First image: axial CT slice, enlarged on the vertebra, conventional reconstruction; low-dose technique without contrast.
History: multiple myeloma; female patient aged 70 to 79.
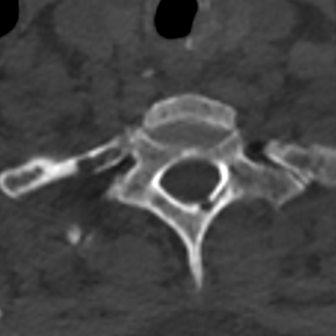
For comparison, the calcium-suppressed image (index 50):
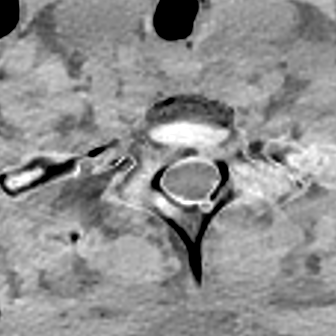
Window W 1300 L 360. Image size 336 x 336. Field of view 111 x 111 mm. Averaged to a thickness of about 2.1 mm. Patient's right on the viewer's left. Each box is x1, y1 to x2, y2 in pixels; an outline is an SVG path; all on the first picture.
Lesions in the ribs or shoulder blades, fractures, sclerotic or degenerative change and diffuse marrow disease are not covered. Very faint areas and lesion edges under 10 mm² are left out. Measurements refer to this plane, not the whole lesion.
Cervical and thoracic spine.
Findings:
No lytic lesion was outlined on this cut.